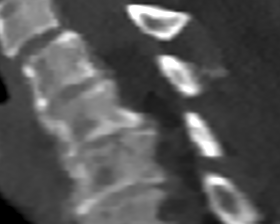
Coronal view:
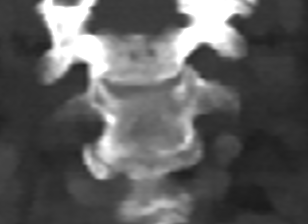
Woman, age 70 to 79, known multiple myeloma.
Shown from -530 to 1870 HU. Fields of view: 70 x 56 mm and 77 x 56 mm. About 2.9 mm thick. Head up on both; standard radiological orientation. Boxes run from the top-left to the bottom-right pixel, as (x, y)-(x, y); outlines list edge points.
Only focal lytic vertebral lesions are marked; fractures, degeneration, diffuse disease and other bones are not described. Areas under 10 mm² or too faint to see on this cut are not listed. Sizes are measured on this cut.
Sagittal and coronal CT close-ups of one vertebra, monoenergetic 40 keV image; low-dose, no contrast.
Region: cervical spine.
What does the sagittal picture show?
6 mm lytic lesion, at (73, 113)-(95, 135). 5 mm lytic lesion, at (97, 167)-(111, 184).
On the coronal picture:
Lytic lesion, 10 mm, at (130, 114)-(168, 137).
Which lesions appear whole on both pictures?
Sagittal (73, 113)-(95, 135) matches coronal (130, 114)-(168, 137); AP 6 mm, transverse 10 mm, craniocaudal 6 mm.